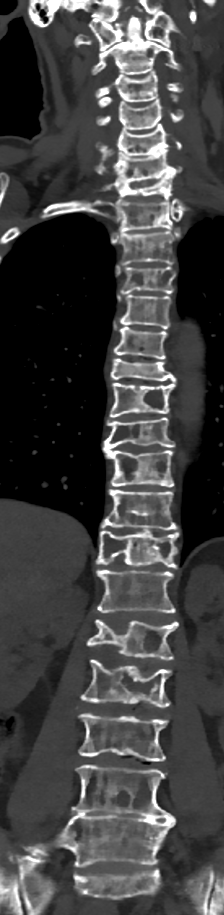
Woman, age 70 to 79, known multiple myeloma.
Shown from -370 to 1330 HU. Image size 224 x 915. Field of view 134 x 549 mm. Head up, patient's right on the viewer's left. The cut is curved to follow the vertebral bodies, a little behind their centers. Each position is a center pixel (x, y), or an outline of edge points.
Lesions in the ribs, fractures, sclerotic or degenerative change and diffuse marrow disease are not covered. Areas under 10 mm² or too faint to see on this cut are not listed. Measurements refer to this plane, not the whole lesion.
Coronal CT reformat of the spine, monoenergetic 40 keV image; low-dose technique without contrast.
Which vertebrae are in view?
Vertebrae in view: C1 to L5.
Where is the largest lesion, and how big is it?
24 by 13 mm focal osteolytic lesion, outline (124, 673) (127, 673) (134, 682) (148, 682) (159, 674) (160, 680) (158, 683) (155, 682) (153, 684) (148, 694) (143, 692) (134, 693) (130, 691) (122, 683) (121, 680) (124, 677).
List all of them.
7 by 6 mm focal osteolytic lesion, at center (157, 31).
6 by 5 mm focal osteolytic lesion, at center (149, 53).
8 by 5 mm focal osteolytic lesion, at center (135, 88).
11 by 5 mm focal osteolytic lesion, in 2 parts (size of the first), center (132, 169) and center (144, 171).
4 by 3 mm focal osteolytic lesion, at center (133, 221).
6 by 4 mm focal osteolytic lesion, in 2 parts (size of the first), center (156, 252) and center (166, 254).
9 by 6 mm focal osteolytic lesion, at center (136, 279).
11 by 7 mm focal osteolytic lesion, at center (164, 278).
6 by 3 mm focal osteolytic lesion, at center (130, 341).
13 by 11 mm focal osteolytic lesion, in 2 parts (size of the first), center (153, 399) and center (124, 395).
20 by 10 mm focal osteolytic lesion, at center (125, 433).
10 by 5 mm focal osteolytic lesion, at center (157, 431).
18 by 11 mm focal osteolytic lesion, at center (126, 467).
11 by 7 mm focal osteolytic lesion, at center (161, 467).
13 by 6 mm focal osteolytic lesion, at center (122, 506).
15 by 12 mm focal osteolytic lesion, in 2 parts (size of the first), center (114, 546) and center (164, 549).
10 by 5 mm focal osteolytic lesion, at center (122, 599).
8 by 6 mm focal osteolytic lesion, at center (125, 582).
4 by 3 mm focal osteolytic lesion, at center (108, 636).
14 by 11 mm focal osteolytic lesion, at center (151, 641).
16 by 9 mm focal osteolytic lesion, at center (103, 684).
24 by 13 mm focal osteolytic lesion, outline (124, 673) (127, 673) (134, 682) (148, 682) (159, 674) (160, 680) (158, 683) (155, 682) (153, 684) (148, 694) (143, 692) (134, 693) (130, 691) (122, 683) (121, 680) (124, 677).
16 by 6 mm focal osteolytic lesion, in 3 parts (size of the first), center (96, 736), center (141, 734) and center (112, 744).
21 by 11 mm focal osteolytic lesion, in 5 parts (size of the first), center (141, 792), center (90, 788), center (120, 798), center (100, 797) and center (105, 779).
13 by 8 mm focal osteolytic lesion, at center (76, 829).
9 by 4 mm focal osteolytic lesion, at center (84, 853).